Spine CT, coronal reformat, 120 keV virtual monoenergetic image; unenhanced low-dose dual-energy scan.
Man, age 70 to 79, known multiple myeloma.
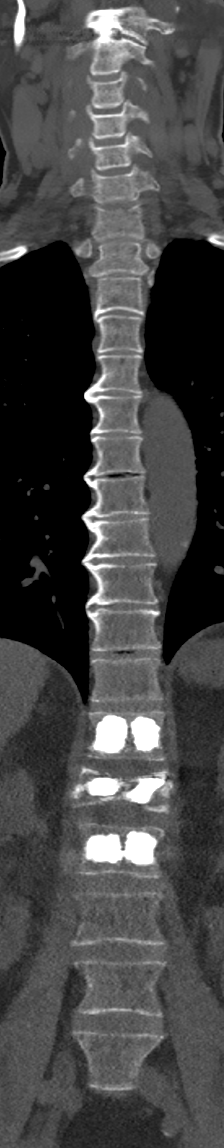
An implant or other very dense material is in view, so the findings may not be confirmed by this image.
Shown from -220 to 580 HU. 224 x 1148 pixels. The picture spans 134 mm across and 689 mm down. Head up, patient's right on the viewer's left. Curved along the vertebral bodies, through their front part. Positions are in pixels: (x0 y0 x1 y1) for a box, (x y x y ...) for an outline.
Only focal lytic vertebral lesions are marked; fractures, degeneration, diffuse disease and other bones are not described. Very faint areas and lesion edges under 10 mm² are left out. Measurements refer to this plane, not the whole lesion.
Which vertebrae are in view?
The image shows C1 to L5.
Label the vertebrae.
C1: (87 7 174 43); C2: (69 28 153 74); C3: (87 72 145 107); C4: (86 102 148 138); C5: (69 134 151 169); C6: (70 167 159 203); C7: (92 206 143 240); T1: (89 242 148 276); T2: (94 277 143 315); T3: (97 315 142 352); T4: (86 355 140 394); T5: (86 396 140 433); T6: (86 437 144 475); T7: (84 476 148 516); T8: (83 518 154 560); T9: (84 563 158 604); T10: (87 609 160 650); T11: (91 658 161 700); T12: (87 712 164 760); L1: (71 768 173 811); L2: (75 823 163 877); L3: (71 892 164 944); L4: (75 961 164 1015); L5: (73 1031 163 1089)
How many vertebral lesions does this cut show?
Four lytic lesions.
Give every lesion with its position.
- Lytic lesion, 5 mm, at (131 246 137 253).
- Lytic lesion, 6 mm, at (108 502 116 510).
- Lytic lesion, 5 mm, at (126 500 132 507).
- Lytic lesion, 7 mm, at (110 542 117 552).